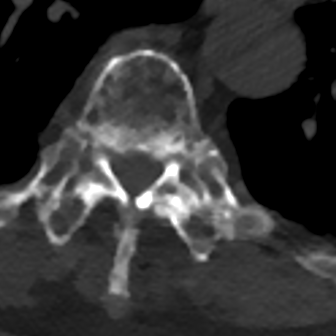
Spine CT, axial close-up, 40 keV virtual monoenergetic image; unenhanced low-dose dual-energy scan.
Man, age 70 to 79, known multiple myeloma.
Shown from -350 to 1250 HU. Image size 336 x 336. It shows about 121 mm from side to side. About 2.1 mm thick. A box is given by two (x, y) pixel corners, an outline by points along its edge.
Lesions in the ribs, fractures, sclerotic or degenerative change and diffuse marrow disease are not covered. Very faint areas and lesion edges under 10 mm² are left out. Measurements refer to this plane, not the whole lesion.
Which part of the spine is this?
Thoracic spine.
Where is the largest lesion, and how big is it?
Focal osteolytic lesion, 27 x 19 mm, outline (135, 58) (139, 65) (149, 58) (161, 61) (166, 66) (162, 81) (177, 81) (181, 87) (182, 98) (173, 95) (167, 98) (175, 108) (172, 122) (153, 112) (139, 111) (138, 100) (133, 95) (122, 97) (125, 88) (122, 81) (130, 75) (128, 62).
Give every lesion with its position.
Focal osteolytic lesion, 5 x 3 mm, at (87, 110)-(97, 122).
Focal osteolytic lesion, 27 x 19 mm, outline (135, 58) (139, 65) (149, 58) (161, 61) (166, 66) (162, 81) (177, 81) (181, 87) (182, 98) (173, 95) (167, 98) (175, 108) (172, 122) (153, 112) (139, 111) (138, 100) (133, 95) (122, 97) (125, 88) (122, 81) (130, 75) (128, 62).